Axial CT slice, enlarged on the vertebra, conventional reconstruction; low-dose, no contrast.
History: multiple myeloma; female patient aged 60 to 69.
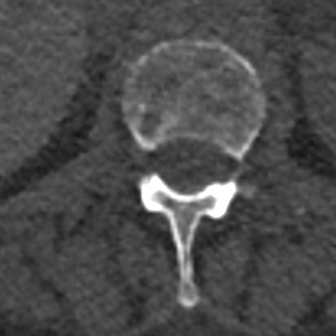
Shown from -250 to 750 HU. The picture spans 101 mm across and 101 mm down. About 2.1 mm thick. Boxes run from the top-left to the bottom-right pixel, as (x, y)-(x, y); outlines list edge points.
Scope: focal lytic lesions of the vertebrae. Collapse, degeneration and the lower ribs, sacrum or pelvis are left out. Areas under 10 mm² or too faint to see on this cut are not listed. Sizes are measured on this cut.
Lumbar spine.
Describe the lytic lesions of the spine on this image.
| Label | Size on this cut | Position |
|---|---|---|
| osteolytic lesion | 8 mm | (141, 111)-(160, 136) |
| osteolytic lesion | 9 mm | (194, 49)-(219, 67) |